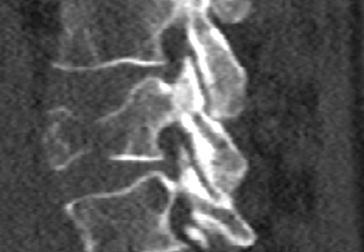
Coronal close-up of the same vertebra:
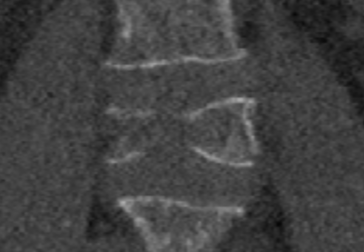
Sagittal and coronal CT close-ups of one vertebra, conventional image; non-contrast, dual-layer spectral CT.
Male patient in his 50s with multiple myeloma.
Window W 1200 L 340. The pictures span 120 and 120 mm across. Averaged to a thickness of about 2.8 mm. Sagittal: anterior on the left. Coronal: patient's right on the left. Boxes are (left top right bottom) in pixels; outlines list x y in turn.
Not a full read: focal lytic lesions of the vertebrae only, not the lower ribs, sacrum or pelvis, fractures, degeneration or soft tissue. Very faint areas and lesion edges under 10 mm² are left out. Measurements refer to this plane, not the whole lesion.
Lumbar spine.
The pictures are centered on L4. Also in view: L2, L3 and L5.
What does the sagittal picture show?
Partly shown lytic lesion, in 2 parts, (92 0 144 60) and (67 39 91 64). 25 mm lytic lesion, at (56 112 128 153). Lytic lesion, 6 mm, at (101 229 116 244). 11 mm lytic lesion, at (146 178 167 211).
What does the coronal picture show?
19 mm lytic lesion, in 2 parts (size of the first), (145 11 186 58) and (123 28 147 62). Lytic lesion, 37 mm, in 2 parts (size of the first), outline (213 108 219 109 221 116 224 109 231 114 231 133 225 144 216 142 213 150 210 146 192 146 186 139 180 147 177 144 162 147 160 134 155 137 155 149 149 153 143 154 141 147 132 151 126 149 123 125 128 119 144 119 166 111 190 122 202 119 204 111) and (237 123 250 158).